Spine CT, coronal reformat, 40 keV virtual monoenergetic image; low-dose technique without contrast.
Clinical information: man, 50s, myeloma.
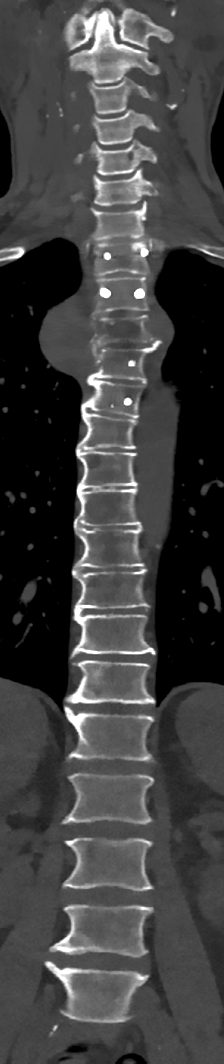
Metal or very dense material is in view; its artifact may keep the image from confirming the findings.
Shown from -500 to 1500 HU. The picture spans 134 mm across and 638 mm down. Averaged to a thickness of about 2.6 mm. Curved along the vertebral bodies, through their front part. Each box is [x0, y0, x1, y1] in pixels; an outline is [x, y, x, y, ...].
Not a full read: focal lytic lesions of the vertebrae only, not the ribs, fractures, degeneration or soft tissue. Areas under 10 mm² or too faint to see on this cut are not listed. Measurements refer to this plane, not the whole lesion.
The image shows C1 to L5.
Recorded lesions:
0.5 x 0.4 cm lytic lesion, at [127, 151, 133, 159]. Lytic lesion, 1.6 x 0.9 cm, seen as 2 separate areas, of which the first was measured, [90, 468, 115, 483] and [87, 455, 101, 468]. Lytic lesion, 2.4 x 1.8 cm, outline [106, 493, 116, 493, 120, 495, 119, 512, 123, 514, 123, 518, 120, 521, 117, 515, 114, 518, 110, 518, 108, 522, 97, 523, 87, 515, 86, 504, 93, 495]. Lytic lesion, 2.0 x 1.3 cm, at [98, 531, 120, 562]. 0.5 x 0.4 cm lytic lesion, at [87, 854, 94, 861].
Total: five lytic lesions. Largest: 2.4 x 1.8 cm.